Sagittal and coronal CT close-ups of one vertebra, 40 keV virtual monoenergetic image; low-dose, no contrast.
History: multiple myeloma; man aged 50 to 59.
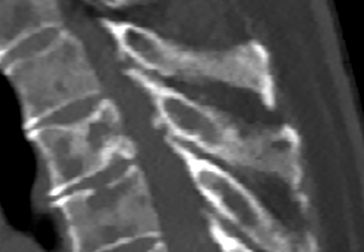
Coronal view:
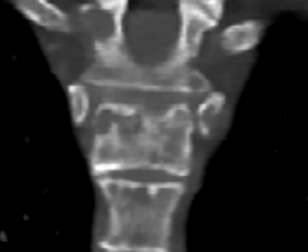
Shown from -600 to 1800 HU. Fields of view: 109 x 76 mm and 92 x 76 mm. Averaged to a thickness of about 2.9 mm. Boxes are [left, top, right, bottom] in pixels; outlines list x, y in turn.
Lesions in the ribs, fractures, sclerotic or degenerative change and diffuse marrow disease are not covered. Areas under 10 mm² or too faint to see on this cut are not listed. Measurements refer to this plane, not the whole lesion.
Thoracic spine.
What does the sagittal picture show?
Lytic lesion, 1.2 x 0.5 cm, outline [20, 4, 29, 6, 29, 18, 12, 38, 6, 38, 5, 34, 11, 29, 14, 21, 14, 8].
Lytic lesion, 0.4 x 0.3 cm, at [63, 43, 75, 54].
Lytic lesion, 1.3 x 0.7 cm, seen as 2 separate areas, of which the first was measured, outline [63, 136, 70, 137, 69, 152, 65, 157, 79, 159, 82, 162, 81, 170, 72, 178, 64, 176, 53, 147] and outline [102, 122, 107, 122, 110, 130, 102, 136, 104, 141, 98, 151, 94, 152, 87, 140, 89, 125].
Lytic lesion, 1.4 x 0.6 cm, outline [122, 181, 130, 183, 109, 205, 101, 208, 90, 206, 89, 199, 97, 190, 113, 189].
Lytic lesion, 0.8 x 0.5 cm, at [102, 225, 130, 242].
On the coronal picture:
- Lytic lesion, 1.0 x 0.9 cm, outline [94, 7, 106, 10, 114, 25, 110, 36, 101, 41, 90, 31, 84, 30, 89, 23, 83, 18].
- Lytic lesion, 0.4 x 0.3 cm, at [189, 80, 201, 91].
- Lytic lesion, 1.5 x 0.8 cm, seen as 2 separate areas, of which the first was measured, outline [103, 110, 120, 116, 135, 116, 142, 130, 133, 138, 127, 139, 118, 128, 119, 123, 113, 121, 105, 133, 98, 132, 95, 129, 95, 117] and outline [161, 128, 181, 128, 185, 137, 179, 141, 178, 156, 164, 148, 167, 137, 160, 131].
- Lytic lesion, 0.6 x 0.5 cm, at [128, 188, 146, 204].
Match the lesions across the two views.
Sagittal [63, 43, 75, 54] matches coronal [83, 7, 114, 41]; AP 4 mm, transverse 9 mm, craniocaudal 10 mm.
Sagittal [89, 181, 130, 208] matches coronal [128, 188, 146, 204]; AP 12 mm, transverse 6 mm, craniocaudal 8 mm.